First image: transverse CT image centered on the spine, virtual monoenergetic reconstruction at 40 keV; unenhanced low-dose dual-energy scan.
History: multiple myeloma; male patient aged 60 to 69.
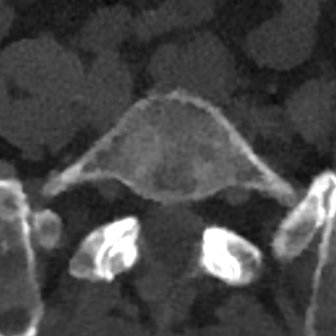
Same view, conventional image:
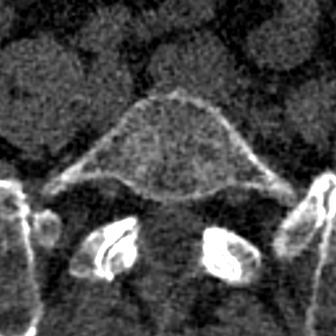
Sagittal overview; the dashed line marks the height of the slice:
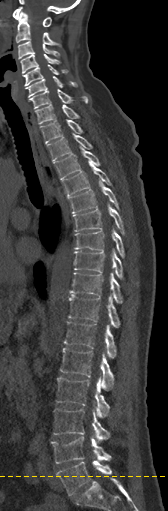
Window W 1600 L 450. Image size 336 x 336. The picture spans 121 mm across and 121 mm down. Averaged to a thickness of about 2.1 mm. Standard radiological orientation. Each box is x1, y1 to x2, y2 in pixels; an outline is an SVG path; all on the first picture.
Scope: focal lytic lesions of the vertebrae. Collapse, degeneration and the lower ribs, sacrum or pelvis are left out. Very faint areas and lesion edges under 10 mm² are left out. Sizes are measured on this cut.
Level: L5.
Vertebra: x1=43 y1=91 x2=294 y2=279.
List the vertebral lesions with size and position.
Focal lytic lesion, 9 x 5 mm, seen as 3 separate areas, of which the first was measured, x1=153 y1=165 x2=167 y2=190, x1=180 y1=179 x2=197 y2=193 and x1=172 y1=162 x2=185 y2=182.
Focal lytic lesion, 9 x 5 mm, at x1=237 y1=167 x2=260 y2=180.